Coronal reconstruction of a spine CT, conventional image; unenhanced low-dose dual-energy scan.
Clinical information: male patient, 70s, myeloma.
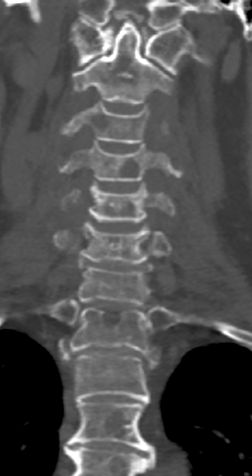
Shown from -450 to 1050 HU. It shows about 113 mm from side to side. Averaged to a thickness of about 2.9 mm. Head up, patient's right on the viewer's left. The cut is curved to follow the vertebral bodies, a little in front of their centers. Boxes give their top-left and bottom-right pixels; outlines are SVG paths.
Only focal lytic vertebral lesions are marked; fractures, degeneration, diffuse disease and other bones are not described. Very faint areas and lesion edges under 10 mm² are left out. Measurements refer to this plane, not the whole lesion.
Vertebrae in view: C1 to T4.
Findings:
| Finding | Size | Location |
|---|---|---|
| focal osteolytic lesion | 12 x 10 mm, mean about 60 HU | x1=110 y1=55 x2=136 y2=76 |
| focal osteolytic lesion | 8 x 7 mm, mean about 60 HU | x1=92 y1=114 x2=108 y2=130 |
| focal osteolytic lesion | 10 x 8 mm, mean about 60 HU | x1=118 y1=159 x2=139 y2=176 |
| focal osteolytic lesion | 8 x 5 mm | seen as 2 separate areas, of which the first was measured, x1=119 y1=203 x2=134 y2=215 and x1=103 y1=205 x2=116 y2=214 |
| focal osteolytic lesion | 8 x 7 mm, mean about 0 HU | x1=103 y1=311 x2=119 y2=326 |
| focal osteolytic lesion | 13 x 11 mm, mean about 60 HU | x1=105 y1=411 x2=129 y2=438 |
| focal osteolytic lesion | partly visible, mean about 100 HU | x1=109 y1=457 x2=126 y2=475 |